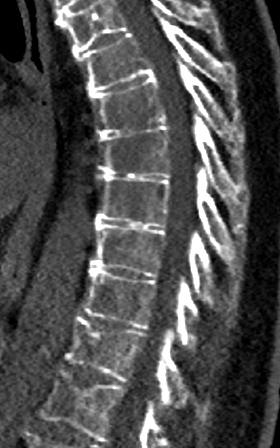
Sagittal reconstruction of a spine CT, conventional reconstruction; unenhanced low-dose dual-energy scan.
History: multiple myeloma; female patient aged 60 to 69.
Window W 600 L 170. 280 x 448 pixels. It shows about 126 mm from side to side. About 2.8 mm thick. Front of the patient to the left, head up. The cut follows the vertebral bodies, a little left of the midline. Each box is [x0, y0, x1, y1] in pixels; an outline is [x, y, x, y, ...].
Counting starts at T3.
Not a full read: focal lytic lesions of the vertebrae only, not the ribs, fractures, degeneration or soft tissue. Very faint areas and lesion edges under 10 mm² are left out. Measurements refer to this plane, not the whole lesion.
Levels shown: T3 to L1.
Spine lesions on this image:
12 by 7 mm focal lytic lesion, in 2 parts (size of the first), [73, 15, 89, 40] and [94, 22, 103, 29]. Focal lytic lesion, 23 by 16 mm, in 2 parts (size of the first), [111, 134, 154, 171] and [127, 191, 144, 218]. Focal lytic lesion, 4 by 3 mm, at [157, 188, 163, 197]. 16 by 7 mm focal lytic lesion, outline [133, 231, 137, 234, 137, 238, 130, 244, 127, 244, 127, 241, 124, 238, 121, 241, 121, 244, 116, 245, 113, 250, 109, 250, 105, 247, 105, 238, 111, 235, 122, 238]. 14 by 11 mm focal lytic lesion, at [92, 285, 116, 311].
In all, five focal lytic lesions on this image. The largest measures 23 by 16 mm.